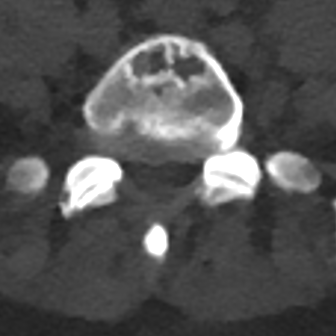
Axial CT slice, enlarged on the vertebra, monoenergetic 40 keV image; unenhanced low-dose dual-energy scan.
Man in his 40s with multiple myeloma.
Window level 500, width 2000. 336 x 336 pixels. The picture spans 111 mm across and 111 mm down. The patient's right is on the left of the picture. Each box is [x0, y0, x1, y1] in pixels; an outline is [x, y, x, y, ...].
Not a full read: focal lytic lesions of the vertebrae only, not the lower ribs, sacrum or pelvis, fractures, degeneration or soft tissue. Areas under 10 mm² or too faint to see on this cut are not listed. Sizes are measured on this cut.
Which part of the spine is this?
Region: lumbar spine.
Level: L5.
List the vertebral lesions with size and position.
- 12 x 8 mm focal lytic lesion, in 2 parts (size of the first), [133, 50, 167, 74] and [172, 58, 203, 80].